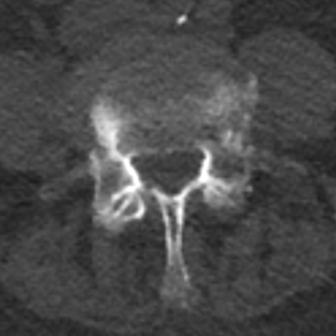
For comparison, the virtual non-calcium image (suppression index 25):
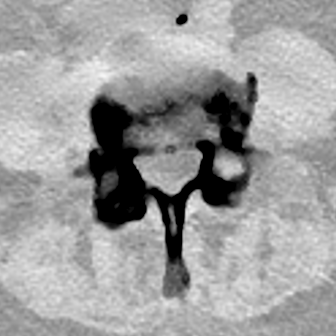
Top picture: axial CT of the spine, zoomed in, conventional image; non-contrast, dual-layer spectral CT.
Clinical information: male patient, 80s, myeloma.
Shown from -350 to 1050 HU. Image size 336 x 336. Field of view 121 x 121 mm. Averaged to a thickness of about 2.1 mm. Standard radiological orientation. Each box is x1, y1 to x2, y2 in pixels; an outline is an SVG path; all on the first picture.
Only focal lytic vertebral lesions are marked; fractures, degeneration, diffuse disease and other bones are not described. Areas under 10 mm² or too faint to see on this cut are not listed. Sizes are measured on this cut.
The slice lies in the lumbar spine.
The slice cuts parts of L4 and L5.
Findings:
No lytic lesion is recorded on this cut.